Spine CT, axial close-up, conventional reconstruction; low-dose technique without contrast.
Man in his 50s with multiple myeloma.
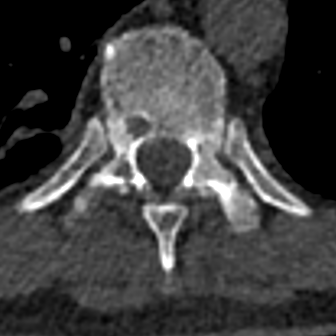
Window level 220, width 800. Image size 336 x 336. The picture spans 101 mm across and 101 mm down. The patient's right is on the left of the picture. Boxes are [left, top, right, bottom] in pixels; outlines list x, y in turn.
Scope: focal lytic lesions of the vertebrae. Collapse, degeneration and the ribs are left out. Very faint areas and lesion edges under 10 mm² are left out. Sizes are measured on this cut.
Thoracic spine.
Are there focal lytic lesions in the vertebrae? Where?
0.7 x 0.6 cm osteolytic lesion, at [127, 118, 148, 136]. Osteolytic lesion, 0.5 x 0.4 cm, at [143, 38, 155, 54].
Summary: two osteolytic lesions. Largest: 0.7 x 0.6 cm.